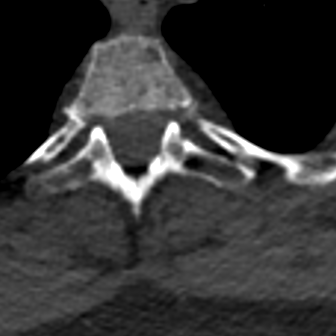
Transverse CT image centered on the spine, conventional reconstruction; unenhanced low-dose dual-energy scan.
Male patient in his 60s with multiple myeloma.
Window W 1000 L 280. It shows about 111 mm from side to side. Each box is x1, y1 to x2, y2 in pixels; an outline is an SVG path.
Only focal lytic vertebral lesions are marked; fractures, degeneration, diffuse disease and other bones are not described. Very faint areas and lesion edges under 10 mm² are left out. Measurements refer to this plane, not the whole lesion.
Thoracic spine.
Lesions:
- Lytic lesion, 0.6 x 0.4 cm, at x1=144 y1=48 x2=160 y2=61.